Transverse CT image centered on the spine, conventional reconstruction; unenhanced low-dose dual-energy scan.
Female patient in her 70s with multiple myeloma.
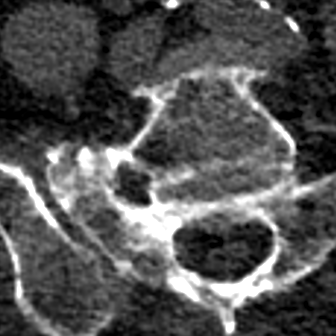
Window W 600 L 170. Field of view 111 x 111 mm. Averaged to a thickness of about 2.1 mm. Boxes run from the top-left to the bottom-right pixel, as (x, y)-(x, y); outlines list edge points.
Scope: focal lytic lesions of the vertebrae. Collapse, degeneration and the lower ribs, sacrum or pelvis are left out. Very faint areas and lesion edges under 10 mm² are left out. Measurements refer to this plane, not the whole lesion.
Region: lumbar spine.
Level: L5.
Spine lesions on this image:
13 mm focal osteolytic lesion, at (136, 135)-(175, 163).